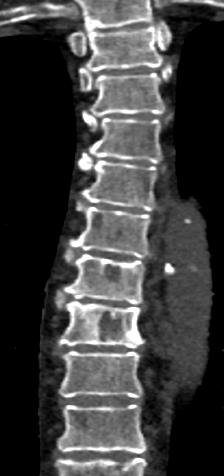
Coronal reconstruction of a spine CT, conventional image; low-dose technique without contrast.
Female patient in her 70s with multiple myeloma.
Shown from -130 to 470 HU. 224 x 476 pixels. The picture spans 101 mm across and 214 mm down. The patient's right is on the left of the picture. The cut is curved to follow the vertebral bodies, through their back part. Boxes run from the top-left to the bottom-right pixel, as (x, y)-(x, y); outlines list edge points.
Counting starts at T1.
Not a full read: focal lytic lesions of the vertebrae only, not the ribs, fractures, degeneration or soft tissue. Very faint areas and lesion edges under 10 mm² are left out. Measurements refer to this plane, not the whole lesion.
Levels shown: T1 to T11.
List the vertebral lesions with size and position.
7 mm osteolytic lesion, at (91, 213)-(101, 227).
9 mm osteolytic lesion, at (104, 264)-(119, 282).
13 mm osteolytic lesion, at (100, 312)-(123, 339).
9 mm osteolytic lesion, at (72, 412)-(87, 426).